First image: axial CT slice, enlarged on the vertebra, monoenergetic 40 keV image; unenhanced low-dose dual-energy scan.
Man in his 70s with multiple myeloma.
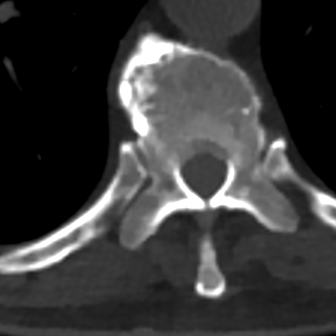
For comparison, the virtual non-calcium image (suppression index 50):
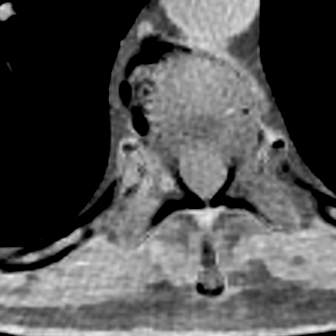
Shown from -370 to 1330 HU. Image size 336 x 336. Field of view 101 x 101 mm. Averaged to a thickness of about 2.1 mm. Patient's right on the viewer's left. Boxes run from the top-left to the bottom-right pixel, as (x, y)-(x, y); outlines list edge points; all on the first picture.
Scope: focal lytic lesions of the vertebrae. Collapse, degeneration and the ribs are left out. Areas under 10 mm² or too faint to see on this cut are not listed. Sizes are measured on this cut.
Region: thoracic spine.
Findings:
No lytic lesion was outlined on this cut.